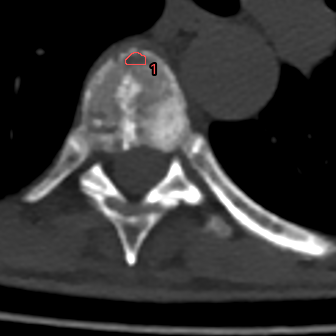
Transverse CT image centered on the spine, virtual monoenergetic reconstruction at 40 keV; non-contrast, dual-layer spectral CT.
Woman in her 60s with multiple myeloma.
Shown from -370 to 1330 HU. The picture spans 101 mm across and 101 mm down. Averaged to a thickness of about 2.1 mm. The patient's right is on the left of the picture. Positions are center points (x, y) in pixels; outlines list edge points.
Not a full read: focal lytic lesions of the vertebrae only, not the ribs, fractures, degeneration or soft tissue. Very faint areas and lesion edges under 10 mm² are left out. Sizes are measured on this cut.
The slice lies in the thoracic spine.
Levels in the slice: T6 and T7.
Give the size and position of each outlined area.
1. 0.6 x 0.3 cm lytic lesion, at center (135, 58).